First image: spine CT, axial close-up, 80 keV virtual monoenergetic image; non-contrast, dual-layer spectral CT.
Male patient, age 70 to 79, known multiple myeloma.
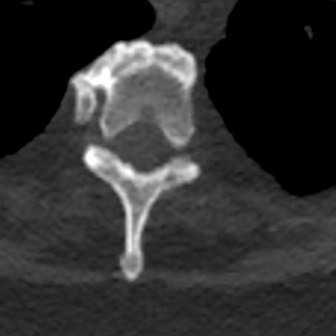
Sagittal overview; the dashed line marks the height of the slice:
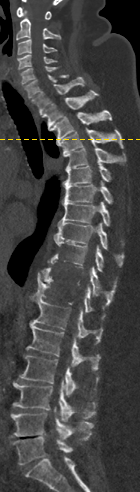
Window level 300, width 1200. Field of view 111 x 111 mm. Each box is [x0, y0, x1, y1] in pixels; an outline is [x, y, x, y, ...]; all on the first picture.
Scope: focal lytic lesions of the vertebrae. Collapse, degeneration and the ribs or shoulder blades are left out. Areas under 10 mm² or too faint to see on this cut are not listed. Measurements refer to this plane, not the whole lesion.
The slice cuts parts of T2 and T3.
Vertebra: [84, 56, 199, 277].
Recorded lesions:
No lytic lesion was outlined on this cut.